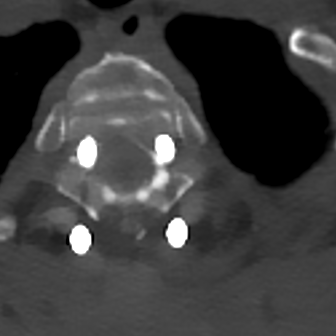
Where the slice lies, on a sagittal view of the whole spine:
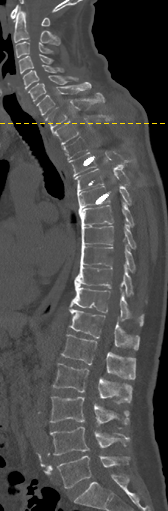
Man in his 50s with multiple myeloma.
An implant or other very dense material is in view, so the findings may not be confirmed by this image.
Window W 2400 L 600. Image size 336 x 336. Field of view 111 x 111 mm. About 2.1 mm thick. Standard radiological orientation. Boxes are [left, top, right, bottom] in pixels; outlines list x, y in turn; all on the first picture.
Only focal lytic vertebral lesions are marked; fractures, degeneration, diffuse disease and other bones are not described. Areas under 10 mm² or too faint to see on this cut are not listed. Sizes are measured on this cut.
First image: spine CT, axial close-up, monoenergetic 40 keV image; low-dose, no contrast.
Levels in the slice: T1 and T2.
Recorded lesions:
No lytic lesion was outlined on this cut.